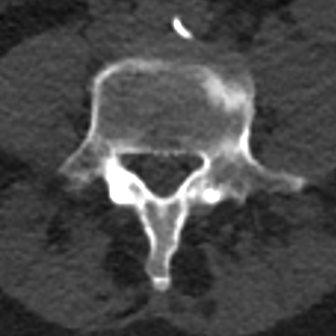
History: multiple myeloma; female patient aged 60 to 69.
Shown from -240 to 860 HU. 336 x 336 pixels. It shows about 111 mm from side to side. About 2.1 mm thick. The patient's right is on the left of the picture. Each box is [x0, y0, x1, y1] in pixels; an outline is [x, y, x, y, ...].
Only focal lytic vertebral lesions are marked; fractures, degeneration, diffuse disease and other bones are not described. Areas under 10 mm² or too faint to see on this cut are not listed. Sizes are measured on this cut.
Transverse CT image centered on the spine, conventional reconstruction; unenhanced low-dose dual-energy scan.
Region: lumbar spine.
The vertebra's cross-section is at [60, 57, 304, 289].
Findings:
No lytic lesion is recorded on this cut.